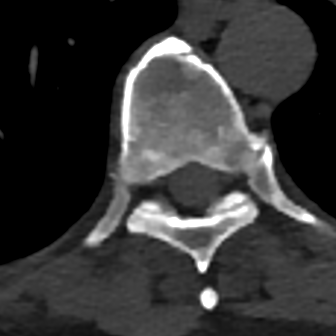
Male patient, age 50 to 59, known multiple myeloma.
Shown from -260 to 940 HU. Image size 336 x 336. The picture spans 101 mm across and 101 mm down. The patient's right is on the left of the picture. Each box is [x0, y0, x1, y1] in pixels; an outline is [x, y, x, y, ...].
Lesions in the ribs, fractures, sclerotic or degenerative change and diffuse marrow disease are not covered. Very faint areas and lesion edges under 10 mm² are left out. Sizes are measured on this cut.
Axial CT slice, enlarged on the vertebra, monoenergetic 40 keV image; low-dose, no contrast.
The slice lies in the thoracic spine.
Vertebra: [119, 38, 259, 271].
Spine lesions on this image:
14 x 11 mm osteolytic lesion, at [145, 59, 191, 98].